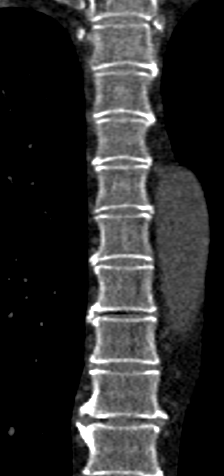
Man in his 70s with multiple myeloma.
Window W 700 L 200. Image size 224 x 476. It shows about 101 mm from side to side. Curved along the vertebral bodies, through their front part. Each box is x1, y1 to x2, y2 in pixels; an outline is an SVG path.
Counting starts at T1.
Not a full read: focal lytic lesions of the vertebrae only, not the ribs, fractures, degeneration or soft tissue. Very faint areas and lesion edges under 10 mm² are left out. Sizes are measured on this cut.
Coronal reconstruction of a spine CT, standard (polyenergetic) image; unenhanced low-dose dual-energy scan.
Levels shown: T1 to T10.
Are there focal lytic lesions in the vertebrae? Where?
Partly shown focal lytic lesion, at x1=94 y1=0 x2=105 y2=11. Focal lytic lesion, 7 x 2 mm, at x1=135 y1=279 x2=140 y2=293. Focal lytic lesion, 8 x 6 mm, at x1=128 y1=323 x2=144 y2=337.
Summary: three focal lytic lesions.